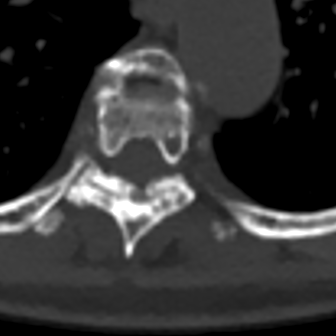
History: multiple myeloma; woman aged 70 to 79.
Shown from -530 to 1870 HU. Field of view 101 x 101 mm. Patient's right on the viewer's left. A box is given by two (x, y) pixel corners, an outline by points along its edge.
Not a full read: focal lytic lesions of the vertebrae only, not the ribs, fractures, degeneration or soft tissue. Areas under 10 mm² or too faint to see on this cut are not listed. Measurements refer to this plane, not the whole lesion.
Spine CT, axial close-up, 40 keV virtual monoenergetic image; unenhanced low-dose dual-energy scan.
Thoracic spine.
Levels in the slice: T4, T5 and T6.
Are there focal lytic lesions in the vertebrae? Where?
Focal lytic lesion, 5 x 5 mm, at (165, 137)-(181, 153).
Summary: one focal lytic lesion.